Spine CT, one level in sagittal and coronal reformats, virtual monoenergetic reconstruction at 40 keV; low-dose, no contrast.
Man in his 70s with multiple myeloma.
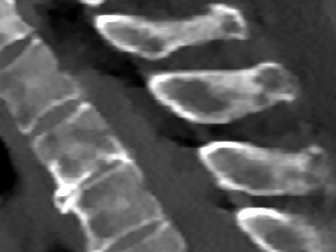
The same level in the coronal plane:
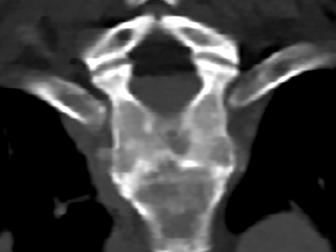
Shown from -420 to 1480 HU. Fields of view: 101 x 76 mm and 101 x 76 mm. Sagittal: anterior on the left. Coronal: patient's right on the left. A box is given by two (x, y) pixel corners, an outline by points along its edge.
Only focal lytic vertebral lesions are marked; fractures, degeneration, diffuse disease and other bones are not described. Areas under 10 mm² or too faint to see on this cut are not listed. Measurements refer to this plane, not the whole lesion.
Cervical and thoracic spine.
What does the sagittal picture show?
- Osteolytic lesion, 6 mm, at (16, 106)-(34, 121).
- Osteolytic lesion, 5 mm, at (61, 162)-(76, 173).
- Osteolytic lesion, 13 mm, outline (78, 130) (104, 132) (106, 140) (114, 142) (117, 149) (101, 152) (91, 139) (78, 138).
- Osteolytic lesion, 6 mm, at (91, 218)-(108, 236).
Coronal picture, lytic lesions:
Osteolytic lesion, 8 mm, outline (170, 132) (176, 133) (177, 140) (186, 145) (185, 153) (173, 153) (168, 150) (165, 135).
Osteolytic lesion, 8 mm, outline (181, 215) (189, 219) (189, 235) (172, 237) (165, 231) (168, 221).
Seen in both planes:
Sagittal (77, 130)-(117, 152) matches coronal (165, 132)-(186, 153).
The lesion at (91, 218)-(108, 236) (sagittal) is the one at (165, 215)-(190, 237) (coronal).